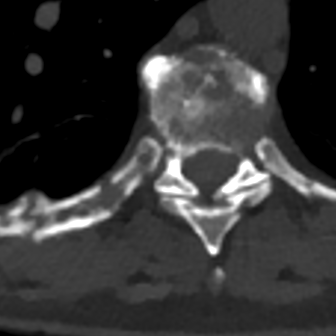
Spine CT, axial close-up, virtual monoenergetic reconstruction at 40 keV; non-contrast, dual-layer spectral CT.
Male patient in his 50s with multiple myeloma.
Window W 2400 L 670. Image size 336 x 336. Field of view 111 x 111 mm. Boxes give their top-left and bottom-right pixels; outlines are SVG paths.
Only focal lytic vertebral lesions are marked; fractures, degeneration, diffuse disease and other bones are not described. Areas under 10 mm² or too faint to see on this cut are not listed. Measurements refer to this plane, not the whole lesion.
Region: thoracic spine.
Findings:
Lytic lesion, 6 mm, seen as 2 separate areas, of which the first was measured, x1=184 y1=74 x2=200 y2=87 and x1=214 y1=71 x2=226 y2=80. 8 mm lytic lesion, at x1=190 y1=50 x2=212 y2=64.
Total: two lytic lesions. Largest: 8 mm.